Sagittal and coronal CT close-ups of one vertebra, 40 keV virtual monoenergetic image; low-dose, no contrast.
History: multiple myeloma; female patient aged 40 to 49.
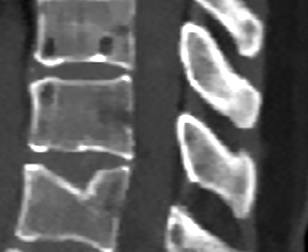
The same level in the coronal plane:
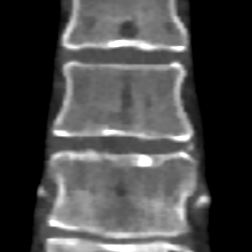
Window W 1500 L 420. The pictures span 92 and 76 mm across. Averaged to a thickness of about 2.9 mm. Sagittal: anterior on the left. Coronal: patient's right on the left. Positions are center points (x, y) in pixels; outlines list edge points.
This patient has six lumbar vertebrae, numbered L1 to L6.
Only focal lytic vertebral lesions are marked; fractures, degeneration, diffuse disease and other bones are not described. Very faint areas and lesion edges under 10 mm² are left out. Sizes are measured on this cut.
Region: thoracic and lumbar spine.
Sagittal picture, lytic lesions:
Lytic lesion, 0.5 x 0.3 cm, at center (49, 46).
Lytic lesion, 0.6 x 0.4 cm, at center (106, 45).
Lytic lesion, 0.6 x 0.4 cm, at center (47, 95).
Lytic lesion, 1.3 x 0.9 cm, at center (115, 114).
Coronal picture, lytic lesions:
Lytic lesion, 0.7 x 0.6 cm, at center (128, 28).
Lytic lesion, 0.9 x 0.3 cm, at center (126, 98).
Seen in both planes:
The lesion at center (106, 45) (sagittal) is the one at center (128, 28) (coronal): 4 mm front to back, 6 mm side to side, 6 mm tall.
The lesion at center (115, 114) (sagittal) is the one at center (126, 98) (coronal): 12 mm front to back, 3 mm side to side, 9 mm tall.